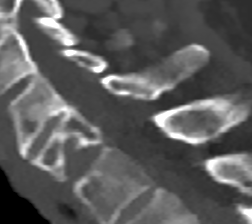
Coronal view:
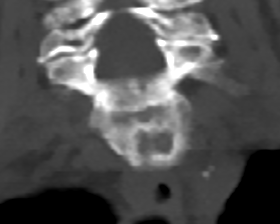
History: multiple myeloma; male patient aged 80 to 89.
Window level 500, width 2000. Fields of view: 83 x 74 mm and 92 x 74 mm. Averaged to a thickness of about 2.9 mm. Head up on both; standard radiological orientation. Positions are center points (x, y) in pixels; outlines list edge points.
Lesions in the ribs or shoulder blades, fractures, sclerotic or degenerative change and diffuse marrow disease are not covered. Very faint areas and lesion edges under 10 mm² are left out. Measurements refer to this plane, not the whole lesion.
Two enlarged CT reformats of a vertebra, sagittal then coronal, monoenergetic 40 keV image; unenhanced low-dose dual-energy scan.
Cervical and thoracic spine.
The pictures are centered on C7. Neighbors in view: C4, C5, C6, T1 and T2.
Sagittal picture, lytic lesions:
Partly visible osteolytic lesion, at center (6, 5). 5 x 3 mm osteolytic lesion, at center (28, 125). Osteolytic lesion, 10 x 3 mm, seen as 3 separate areas, of which the first was measured, center (80, 129), center (50, 154) and center (69, 144). Osteolytic lesion, 7 x 5 mm, at center (90, 189).
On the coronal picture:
Osteolytic lesion, 12 x 8 mm, at center (155, 144).